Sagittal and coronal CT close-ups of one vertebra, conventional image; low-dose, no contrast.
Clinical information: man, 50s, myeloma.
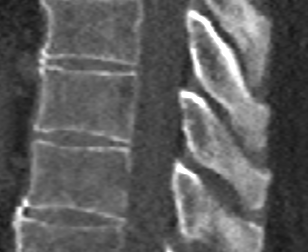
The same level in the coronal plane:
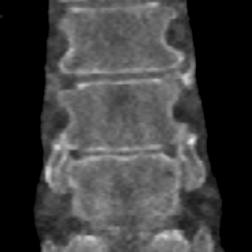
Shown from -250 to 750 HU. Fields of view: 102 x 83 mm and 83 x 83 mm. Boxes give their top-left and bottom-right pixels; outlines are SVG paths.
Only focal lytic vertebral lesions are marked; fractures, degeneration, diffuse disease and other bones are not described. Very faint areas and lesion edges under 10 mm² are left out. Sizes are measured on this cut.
The pictures show the thoracic spine.
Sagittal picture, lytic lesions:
| Label | Size on this cut | Position |
|---|---|---|
| lytic lesion | 7 x 5 mm | x1=119 y1=76 x2=133 y2=97 |
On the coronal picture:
| Finding | Size | Location |
|---|---|---|
| lytic lesion | 8 x 6 mm | x1=110 y1=84 x2=128 y2=105 |
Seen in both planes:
The lesion at x1=119 y1=76 x2=133 y2=97 (sagittal) is the one at x1=110 y1=84 x2=128 y2=105 (coronal): 5 mm front to back, 6 mm side to side, 7 mm tall.